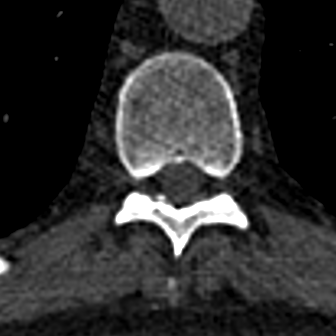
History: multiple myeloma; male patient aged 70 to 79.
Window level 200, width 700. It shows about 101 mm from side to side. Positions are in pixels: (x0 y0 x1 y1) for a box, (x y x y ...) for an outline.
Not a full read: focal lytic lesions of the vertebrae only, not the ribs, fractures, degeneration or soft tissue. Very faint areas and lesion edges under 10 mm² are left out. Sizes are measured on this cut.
Axial CT slice, enlarged on the vertebra, conventional reconstruction; low-dose, no contrast.
Region: thoracic spine.
This is T10.
T10 lies at (116 53 248 255).
Lesions:
No lytic lesion is recorded on this cut.